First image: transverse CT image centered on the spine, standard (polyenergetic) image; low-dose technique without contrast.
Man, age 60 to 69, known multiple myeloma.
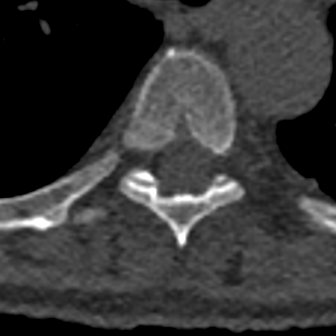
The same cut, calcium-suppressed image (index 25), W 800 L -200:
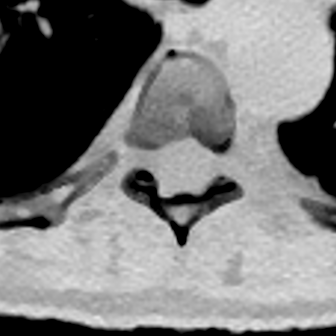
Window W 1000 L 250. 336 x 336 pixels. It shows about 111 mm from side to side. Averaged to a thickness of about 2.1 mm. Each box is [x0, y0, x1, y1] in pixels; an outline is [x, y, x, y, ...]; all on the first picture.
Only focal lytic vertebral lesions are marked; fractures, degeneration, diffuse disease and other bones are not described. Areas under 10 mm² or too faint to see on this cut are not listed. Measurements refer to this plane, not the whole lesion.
The slice lies in the thoracic spine.
Levels in the slice: T5 and T6.
Spine lesions on this image:
No lytic lesion is recorded on this cut.